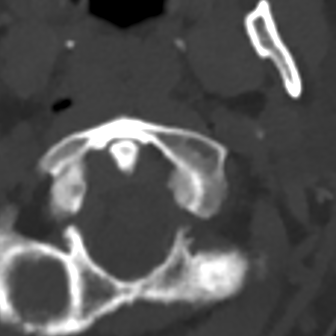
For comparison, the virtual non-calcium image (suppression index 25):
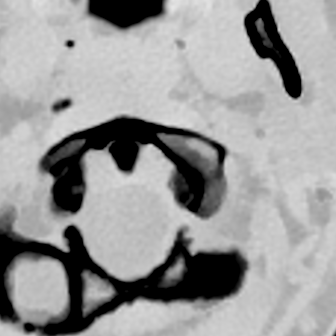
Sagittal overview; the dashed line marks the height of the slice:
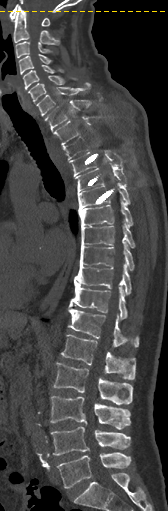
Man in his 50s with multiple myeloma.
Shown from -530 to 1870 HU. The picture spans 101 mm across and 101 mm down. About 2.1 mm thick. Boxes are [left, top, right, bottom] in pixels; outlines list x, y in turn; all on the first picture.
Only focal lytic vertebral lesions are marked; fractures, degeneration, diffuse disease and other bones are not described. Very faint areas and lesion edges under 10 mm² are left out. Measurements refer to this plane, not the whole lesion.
First image: transverse CT image centered on the spine, virtual monoenergetic reconstruction at 40 keV; unenhanced low-dose dual-energy scan.
Levels in the slice: C1 and C2.
Findings:
No lytic lesion was outlined on this cut.